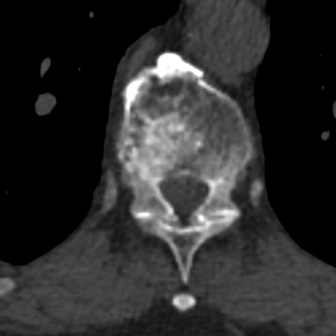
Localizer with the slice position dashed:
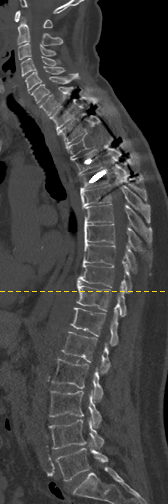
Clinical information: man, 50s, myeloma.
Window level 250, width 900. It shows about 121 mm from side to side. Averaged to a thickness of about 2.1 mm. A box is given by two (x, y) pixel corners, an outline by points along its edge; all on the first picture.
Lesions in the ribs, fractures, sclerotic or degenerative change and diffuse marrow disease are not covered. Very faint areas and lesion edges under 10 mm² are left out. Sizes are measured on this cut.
First image: spine CT, axial close-up, conventional image; low-dose technique without contrast.
The slice cuts parts of T10 and T11.
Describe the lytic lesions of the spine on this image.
| Label | Size on this cut | Position |
|---|---|---|
| focal osteolytic lesion | 16 x 8 mm | in 2 parts (size of the first), outline (177, 80) (183, 81) (177, 95) (166, 93) (156, 95) (153, 98) (153, 103) (145, 106) (149, 89) (154, 81) (158, 85) (166, 85) and (187, 83)-(197, 98) |
| focal osteolytic lesion | 4 x 3 mm | (211, 102)-(218, 111) |